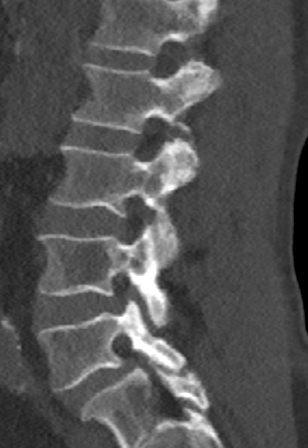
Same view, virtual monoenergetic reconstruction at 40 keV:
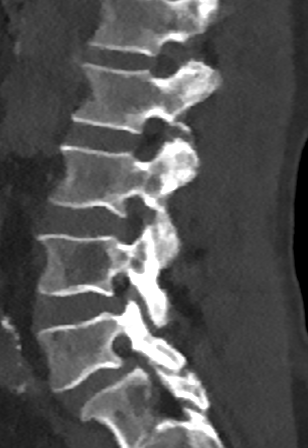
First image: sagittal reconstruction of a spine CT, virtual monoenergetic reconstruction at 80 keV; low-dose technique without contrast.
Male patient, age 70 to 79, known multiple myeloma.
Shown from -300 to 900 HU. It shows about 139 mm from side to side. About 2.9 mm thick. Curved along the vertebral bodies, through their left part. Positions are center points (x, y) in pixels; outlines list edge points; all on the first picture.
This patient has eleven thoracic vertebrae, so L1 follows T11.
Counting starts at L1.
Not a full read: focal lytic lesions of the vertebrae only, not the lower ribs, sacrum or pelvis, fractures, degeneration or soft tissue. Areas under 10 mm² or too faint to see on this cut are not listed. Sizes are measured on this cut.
The image shows L1 to L5.
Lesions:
Focal osteolytic lesion, 24 mm, outline (91, 242) (101, 243) (103, 246) (109, 257) (107, 270) (98, 280) (68, 284) (65, 268) (69, 264) (76, 246) (87, 245).
In all, one focal osteolytic lesion on this image.